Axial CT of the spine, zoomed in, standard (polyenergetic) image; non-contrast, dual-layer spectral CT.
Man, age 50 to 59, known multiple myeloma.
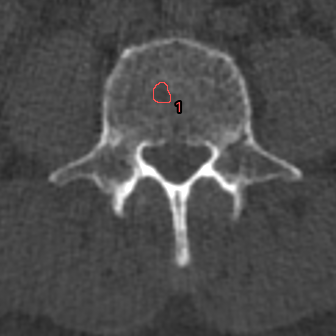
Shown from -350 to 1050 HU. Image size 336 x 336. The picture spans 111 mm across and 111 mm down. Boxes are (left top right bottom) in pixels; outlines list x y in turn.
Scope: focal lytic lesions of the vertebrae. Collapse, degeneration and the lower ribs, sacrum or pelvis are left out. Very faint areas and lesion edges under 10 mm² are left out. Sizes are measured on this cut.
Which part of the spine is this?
The slice lies in the lumbar spine.
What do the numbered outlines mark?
1. 7 by 5 mm osteolytic lesion, at (154 83 169 101).